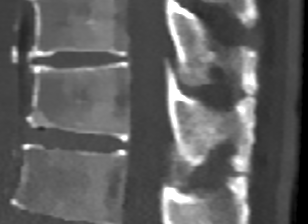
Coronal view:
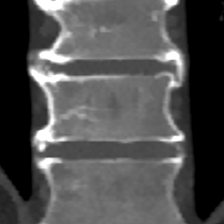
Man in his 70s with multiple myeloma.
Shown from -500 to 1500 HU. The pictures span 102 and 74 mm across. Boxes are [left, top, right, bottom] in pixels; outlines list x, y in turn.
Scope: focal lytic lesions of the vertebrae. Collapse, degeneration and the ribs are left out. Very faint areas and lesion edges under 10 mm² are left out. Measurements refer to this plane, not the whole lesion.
Two enlarged CT reformats of a vertebra, sagittal then coronal, monoenergetic 40 keV image; unenhanced low-dose dual-energy scan.
The pictures show the thoracic spine.
Centered on T11. Also in view: T9, T10 and T12.
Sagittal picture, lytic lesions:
6 by 5 mm lytic lesion, at [73, 86, 88, 100].
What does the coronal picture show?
Lytic lesion, 8 by 4 mm, at [108, 94, 119, 117].
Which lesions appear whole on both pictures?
Sagittal [73, 86, 88, 100] matches coronal [108, 94, 119, 117]; AP 5 mm, transverse 4 mm, craniocaudal 8 mm.